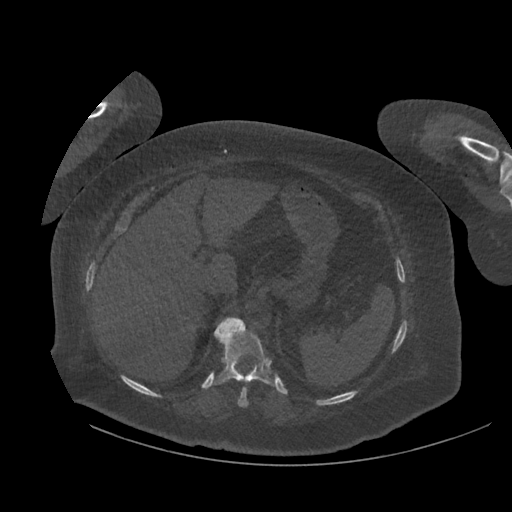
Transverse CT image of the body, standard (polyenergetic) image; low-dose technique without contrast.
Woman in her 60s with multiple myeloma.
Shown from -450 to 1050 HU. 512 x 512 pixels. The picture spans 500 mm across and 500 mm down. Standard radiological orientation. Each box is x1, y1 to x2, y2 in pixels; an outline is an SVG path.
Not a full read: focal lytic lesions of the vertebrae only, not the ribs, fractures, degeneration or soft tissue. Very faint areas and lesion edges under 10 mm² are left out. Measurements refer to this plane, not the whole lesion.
Region: thoracic spine.
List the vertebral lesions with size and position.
17 x 12 mm osteolytic lesion, at x1=243 y1=352 x2=259 y2=364.
Summary: one osteolytic lesion.